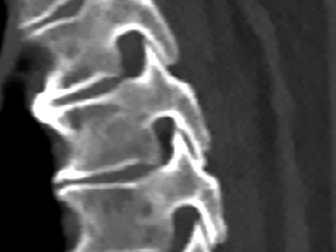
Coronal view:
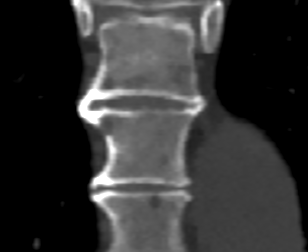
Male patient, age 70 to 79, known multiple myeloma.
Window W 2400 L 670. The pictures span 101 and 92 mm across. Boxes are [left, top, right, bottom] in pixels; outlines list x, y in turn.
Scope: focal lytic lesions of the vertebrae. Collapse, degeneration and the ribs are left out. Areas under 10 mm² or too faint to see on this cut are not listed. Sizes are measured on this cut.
Spine CT, one level in sagittal and coronal reformats, virtual monoenergetic reconstruction at 40 keV; unenhanced low-dose dual-energy scan.
Thoracic spine.
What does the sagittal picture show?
- Focal lytic lesion, 0.5 x 0.3 cm, at [70, 111, 79, 128].
- Focal lytic lesion, 0.8 x 0.7 cm, at [109, 189, 131, 211].
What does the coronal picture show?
- Focal lytic lesion, 0.5 x 0.4 cm, at [97, 118, 112, 134].
- Focal lytic lesion, 0.4 x 0.4 cm, at [149, 196, 161, 208].
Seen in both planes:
Sagittal [70, 111, 79, 128] matches coronal [97, 118, 112, 134]; AP 3 mm, transverse 5 mm, craniocaudal 5 mm.